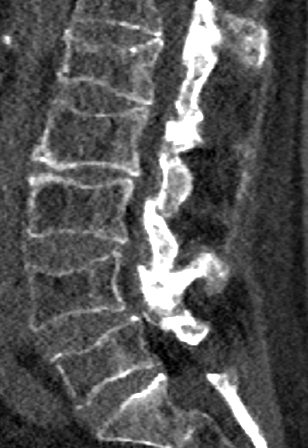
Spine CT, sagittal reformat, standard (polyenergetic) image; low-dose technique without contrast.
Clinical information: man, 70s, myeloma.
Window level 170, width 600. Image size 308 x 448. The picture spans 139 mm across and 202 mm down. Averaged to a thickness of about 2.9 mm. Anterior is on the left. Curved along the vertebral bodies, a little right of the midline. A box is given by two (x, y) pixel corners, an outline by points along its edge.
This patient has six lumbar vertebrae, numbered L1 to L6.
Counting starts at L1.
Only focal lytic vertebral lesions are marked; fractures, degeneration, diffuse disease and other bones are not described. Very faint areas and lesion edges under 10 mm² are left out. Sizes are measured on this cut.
Vertebrae in view: L1 to L6.
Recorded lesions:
- Partly shown focal lytic lesion, at (109, 0)-(136, 18).
- 28 by 19 mm focal lytic lesion, in 2 parts (size of the first), outline (53, 185) (66, 189) (68, 194) (74, 190) (89, 197) (79, 214) (78, 209) (74, 209) (75, 217) (72, 217) (69, 212) (63, 212) (60, 218) (62, 222) (57, 228) (48, 226) (38, 230) (36, 222) (41, 215) (37, 211) (37, 196) (42, 189) and (98, 185)-(119, 227).
- 20 by 10 mm focal lytic lesion, outline (55, 277) (63, 279) (66, 281) (67, 285) (64, 294) (62, 293) (58, 299) (59, 307) (56, 309) (57, 312) (43, 318) (44, 312) (39, 307) (37, 301) (52, 293).
- 18 by 8 mm focal lytic lesion, at (98, 264)-(115, 303).
- 7 by 5 mm focal lytic lesion, at (76, 386)-(90, 396).
- 13 by 7 mm focal lytic lesion, at (122, 338)-(146, 362).